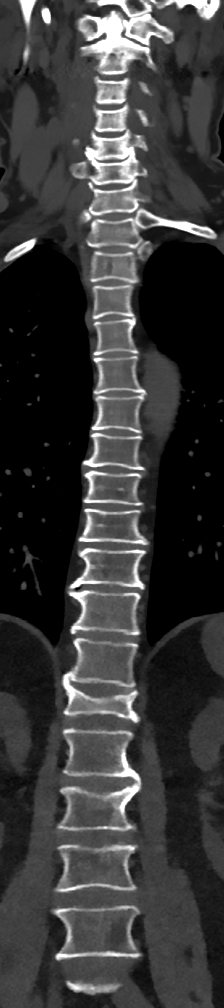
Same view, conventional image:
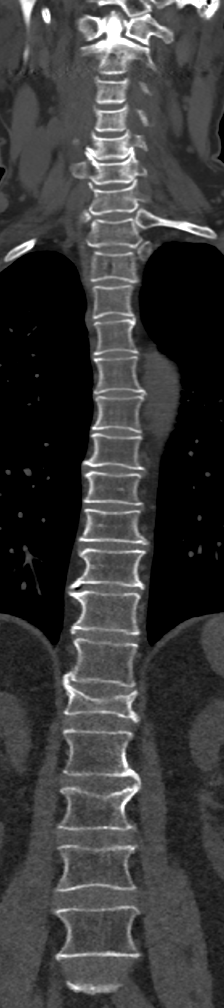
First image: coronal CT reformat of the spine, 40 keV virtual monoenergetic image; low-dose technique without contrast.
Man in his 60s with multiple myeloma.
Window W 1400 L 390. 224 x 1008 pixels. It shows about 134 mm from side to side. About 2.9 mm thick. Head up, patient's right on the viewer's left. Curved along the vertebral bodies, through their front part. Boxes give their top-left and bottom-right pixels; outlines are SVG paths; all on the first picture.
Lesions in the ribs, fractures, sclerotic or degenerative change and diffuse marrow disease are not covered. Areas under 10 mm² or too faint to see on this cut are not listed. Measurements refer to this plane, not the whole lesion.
Levels shown: C1 to L5.
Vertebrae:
C1: x1=78 y1=14 x2=173 y2=44; C2: x1=81 y1=11 x2=154 y2=73; C3: x1=94 y1=78 x2=146 y2=103; C4: x1=95 y1=105 x2=147 y2=130; C5: x1=86 y1=131 x2=146 y2=159; C6: x1=70 y1=154 x2=146 y2=184; C7: x1=89 y1=180 x2=145 y2=214; T1: x1=86 y1=218 x2=141 y2=247; T2: x1=89 y1=252 x2=137 y2=282; T3: x1=92 y1=285 x2=133 y2=318; T4: x1=94 y1=320 x2=136 y2=354; T5: x1=94 y1=356 x2=143 y2=392; T6: x1=92 y1=396 x2=143 y2=431; T7: x1=84 y1=433 x2=141 y2=469; T8: x1=84 y1=472 x2=141 y2=504; T9: x1=80 y1=508 x2=147 y2=544; T10: x1=70 y1=548 x2=144 y2=588; T11: x1=70 y1=591 x2=139 y2=634; T12: x1=64 y1=638 x2=137 y2=686; L1: x1=63 y1=680 x2=138 y2=721; L2: x1=63 y1=729 x2=140 y2=781; L3: x1=59 y1=785 x2=140 y2=830; L4: x1=55 y1=845 x2=135 y2=891; L5: x1=54 y1=906 x2=138 y2=957
Lesions:
Lytic lesion, 8 x 4 mm, at x1=93 y1=201 x2=102 y2=211. Lytic lesion, 8 x 4 mm, at x1=120 y1=222 x2=131 y2=229. 6 x 4 mm lytic lesion, at x1=127 y1=236 x2=137 y2=242. 7 x 4 mm lytic lesion, at x1=105 y1=262 x2=111 y2=273. Lytic lesion, 17 x 12 mm, at x1=102 y1=557 x2=125 y2=577. 12 x 6 mm lytic lesion, at x1=94 y1=808 x2=113 y2=818.
Total: six lytic lesions. Largest: 17 x 12 mm.